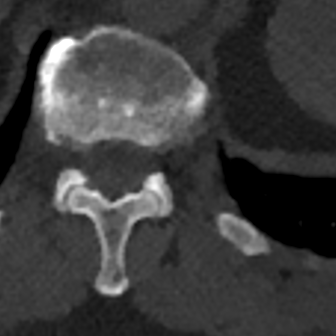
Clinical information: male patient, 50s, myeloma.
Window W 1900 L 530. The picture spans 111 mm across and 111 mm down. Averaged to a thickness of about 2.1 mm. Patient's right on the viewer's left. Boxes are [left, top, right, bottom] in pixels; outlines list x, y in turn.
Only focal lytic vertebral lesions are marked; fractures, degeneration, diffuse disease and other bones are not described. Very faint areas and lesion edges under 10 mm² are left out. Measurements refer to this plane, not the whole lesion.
Transverse CT image centered on the spine, 40 keV virtual monoenergetic image; low-dose technique without contrast.
The slice lies in the thoracic and lumbar spine.
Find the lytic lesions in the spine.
- Focal osteolytic lesion, 10 x 8 mm, at [75, 48, 100, 71].